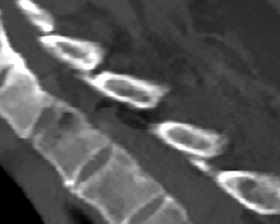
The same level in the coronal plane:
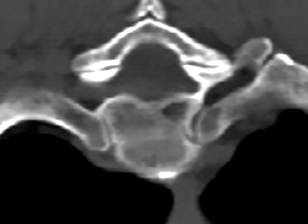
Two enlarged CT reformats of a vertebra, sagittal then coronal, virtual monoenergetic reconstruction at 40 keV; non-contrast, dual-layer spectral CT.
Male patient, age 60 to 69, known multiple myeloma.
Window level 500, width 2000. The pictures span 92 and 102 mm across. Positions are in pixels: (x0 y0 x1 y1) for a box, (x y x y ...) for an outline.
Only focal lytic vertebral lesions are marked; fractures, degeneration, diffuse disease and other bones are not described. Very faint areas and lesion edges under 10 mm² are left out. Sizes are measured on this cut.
Region: cervical and thoracic spine.
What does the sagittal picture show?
- Focal lytic lesion, 6 mm, at (59 113 73 128).
- Focal lytic lesion, partly visible, at (171 209 189 223).
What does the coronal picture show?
Focal lytic lesion, 13 mm, outline (125 104 132 105 134 114 148 118 152 122 143 126 115 127 114 112 119 110 125 114 127 112).
Focal lytic lesion, 9 mm, outline (180 102 185 102 188 107 179 117 170 119 163 115 163 109 168 104).
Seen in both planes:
Sagittal (59 113 73 128) matches coronal (162 102 188 119).